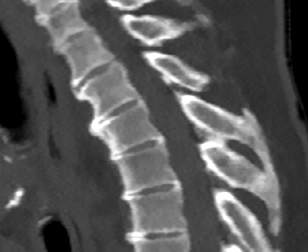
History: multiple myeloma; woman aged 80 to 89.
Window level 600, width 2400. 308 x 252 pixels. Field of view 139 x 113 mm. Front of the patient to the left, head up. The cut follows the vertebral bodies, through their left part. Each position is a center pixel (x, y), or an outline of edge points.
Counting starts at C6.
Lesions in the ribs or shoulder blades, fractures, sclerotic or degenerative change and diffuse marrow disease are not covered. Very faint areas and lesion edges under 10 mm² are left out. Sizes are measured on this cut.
Spine CT, sagittal reformat, virtual monoenergetic reconstruction at 40 keV; non-contrast, dual-layer spectral CT.
Vertebrae in view: C6 to T6.
Lesions:
No lytic lesion is recorded on this cut.